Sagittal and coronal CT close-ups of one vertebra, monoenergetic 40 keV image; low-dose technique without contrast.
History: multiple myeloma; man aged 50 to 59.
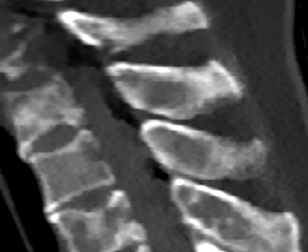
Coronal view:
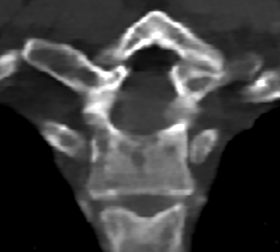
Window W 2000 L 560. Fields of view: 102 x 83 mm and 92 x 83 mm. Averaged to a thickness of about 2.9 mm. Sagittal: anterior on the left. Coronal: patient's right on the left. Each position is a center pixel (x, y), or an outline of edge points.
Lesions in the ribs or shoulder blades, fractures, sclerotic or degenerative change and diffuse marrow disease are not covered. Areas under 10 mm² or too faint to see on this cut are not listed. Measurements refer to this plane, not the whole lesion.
Region: thoracic spine.
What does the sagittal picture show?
11 x 6 mm focal osteolytic lesion, outline (81, 143) (97, 144) (107, 160) (86, 160) (78, 150). Partly shown focal osteolytic lesion, outline (80, 221) (84, 223) (87, 232) (84, 237) (88, 242) (98, 242) (99, 251) (78, 251) (76, 248) (70, 227). Focal osteolytic lesion, 9 x 6 mm, outline (115, 207) (118, 207) (121, 212) (114, 220) (117, 229) (113, 233) (108, 233) (103, 212).
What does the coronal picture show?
Focal osteolytic lesion, 8 x 4 mm, at center (99, 141). 11 x 6 mm focal osteolytic lesion, outline (120, 141) (126, 141) (132, 148) (144, 149) (142, 155) (145, 160) (141, 165) (133, 164) (131, 158) (119, 149). Focal osteolytic lesion, 8 x 4 mm, in 2 parts (size of the first), center (169, 232) and center (137, 247).
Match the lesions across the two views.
Sagittal center (92, 151) matches coronal center (132, 153); AP 10 mm, transverse 9 mm, craniocaudal 8 mm.